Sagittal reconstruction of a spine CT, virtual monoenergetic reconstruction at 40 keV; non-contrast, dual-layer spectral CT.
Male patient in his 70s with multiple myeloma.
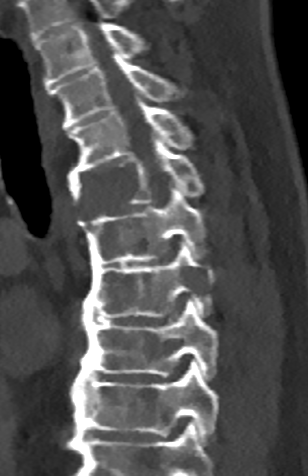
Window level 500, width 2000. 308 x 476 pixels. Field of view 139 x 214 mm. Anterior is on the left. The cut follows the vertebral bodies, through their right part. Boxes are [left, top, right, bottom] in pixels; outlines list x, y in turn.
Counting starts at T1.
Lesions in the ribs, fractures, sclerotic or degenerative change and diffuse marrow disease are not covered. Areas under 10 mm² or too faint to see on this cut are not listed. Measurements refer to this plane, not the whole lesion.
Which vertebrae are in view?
The image shows T1 to T10.
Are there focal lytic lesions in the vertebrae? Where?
Focal lytic lesion, 7 by 3 mm, at [67, 38, 73, 53].
Focal lytic lesion, 6 by 4 mm, at [95, 95, 104, 105].
Focal lytic lesion, 31 by 20 mm, outline [128, 163, 132, 163, 135, 168, 138, 188, 126, 201, 130, 207, 84, 210, 82, 203, 86, 193, 80, 179, 82, 174, 124, 167].
Focal lytic lesion, 17 by 9 mm, at [99, 222, 118, 259].
Focal lytic lesion, 7 by 5 mm, at [136, 238, 148, 251].
Focal lytic lesion, 19 by 14 mm, at [104, 272, 135, 311].
Focal lytic lesion, 6 by 3 mm, at [143, 274, 150, 286].
Focal lytic lesion, 19 by 13 mm, at [143, 332, 183, 361].
Focal lytic lesion, 8 by 4 mm, at [102, 386, 116, 398].
Focal lytic lesion, 11 by 8 mm, seen as 2 separate areas, of which the first was measured, [137, 388, 157, 410] and [162, 413, 168, 422].
Focal lytic lesion, partly visible, at [95, 468, 109, 475].
Focal lytic lesion, 14 by 10 mm, at [136, 448, 161, 472].